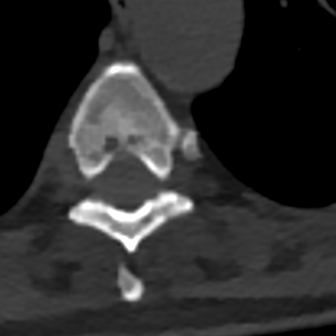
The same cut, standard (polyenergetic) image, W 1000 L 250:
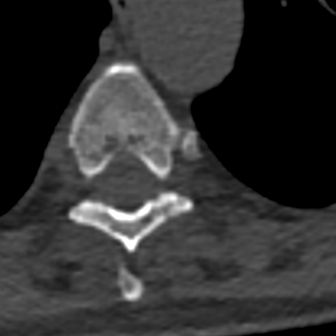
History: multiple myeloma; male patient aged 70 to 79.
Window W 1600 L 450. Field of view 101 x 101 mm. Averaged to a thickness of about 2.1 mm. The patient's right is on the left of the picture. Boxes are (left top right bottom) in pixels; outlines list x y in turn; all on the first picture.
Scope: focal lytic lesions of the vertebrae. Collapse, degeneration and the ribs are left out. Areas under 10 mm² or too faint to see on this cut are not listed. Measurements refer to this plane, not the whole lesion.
Top picture: spine CT, axial close-up, monoenergetic 40 keV image; low-dose technique without contrast.
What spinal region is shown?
The slice lies in the thoracic spine.
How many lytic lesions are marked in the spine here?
Two focal lytic lesions.
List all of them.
6 x 5 mm focal lytic lesion, at (102 138 117 153).
5 x 3 mm focal lytic lesion, at (128 135 143 144).